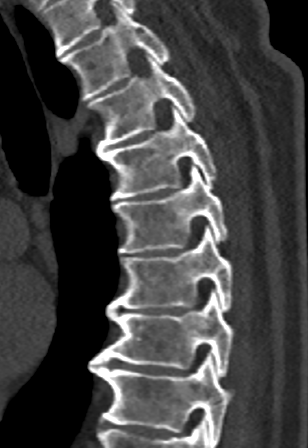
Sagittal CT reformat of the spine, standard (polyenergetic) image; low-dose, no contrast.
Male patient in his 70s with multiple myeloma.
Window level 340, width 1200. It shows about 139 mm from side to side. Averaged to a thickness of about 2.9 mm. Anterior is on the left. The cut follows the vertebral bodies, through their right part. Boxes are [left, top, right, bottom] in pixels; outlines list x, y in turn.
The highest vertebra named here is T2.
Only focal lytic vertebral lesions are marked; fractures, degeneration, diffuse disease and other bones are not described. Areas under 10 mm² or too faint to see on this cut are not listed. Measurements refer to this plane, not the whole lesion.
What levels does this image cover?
The image shows T2 to T10.
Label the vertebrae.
T2: [42, 0, 134, 56]
T3: [62, 4, 169, 98]
T4: [90, 60, 195, 149]
T5: [96, 109, 215, 198]
T6: [113, 168, 228, 251]
T7: [111, 228, 232, 310]
T8: [92, 292, 232, 377]
T9: [90, 354, 232, 447]
T10: [98, 419, 210, 447]
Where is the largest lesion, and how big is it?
13 x 8 mm lytic lesion, at [142, 326, 165, 352].
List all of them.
6 x 4 mm lytic lesion, at [151, 205, 162, 214].
13 x 8 mm lytic lesion, at [142, 326, 165, 352].